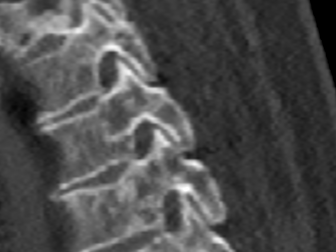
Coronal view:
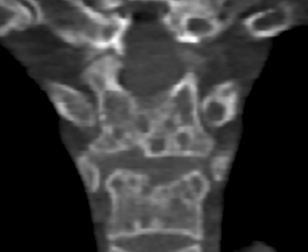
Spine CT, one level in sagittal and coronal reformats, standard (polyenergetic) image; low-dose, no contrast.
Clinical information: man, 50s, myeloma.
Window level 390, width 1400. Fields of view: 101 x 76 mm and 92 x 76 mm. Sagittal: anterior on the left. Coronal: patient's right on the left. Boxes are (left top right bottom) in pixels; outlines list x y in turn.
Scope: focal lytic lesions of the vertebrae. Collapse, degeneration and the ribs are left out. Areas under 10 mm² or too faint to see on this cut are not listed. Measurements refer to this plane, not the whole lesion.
Thoracic spine.
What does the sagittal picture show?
| Finding | Size | Location |
|---|---|---|
| focal osteolytic lesion | partly visible | (0 15 13 32) |
| focal osteolytic lesion | partly visible | (31 0 55 14) |
| focal osteolytic lesion | 6 x 4 mm | (79 64 91 84) |
| focal osteolytic lesion | 16 x 6 mm | outline (86 132 101 137 109 145 116 143 124 148 116 149 107 155 92 154 83 142 73 137) |
| focal osteolytic lesion | 9 x 7 mm | (101 100 127 128) |
| focal osteolytic lesion | 5 x 4 mm | (138 183 150 198) |
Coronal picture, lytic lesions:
| Label | Size on this cut | Position |
|---|---|---|
| focal osteolytic lesion | 12 x 7 mm | seen as 2 separate areas, of which the first was measured, outline (181 91 186 92 192 118 184 119 175 112 173 126 165 127 165 121 177 107 177 95) and (151 139 163 151) |
| focal osteolytic lesion | 11 x 8 mm | (115 201 150 229) |
| focal osteolytic lesion | 6 x 4 mm | (171 199 185 216) |